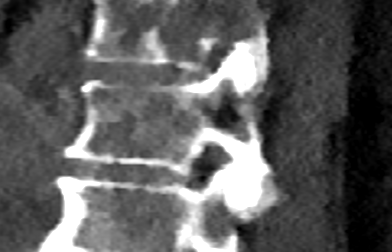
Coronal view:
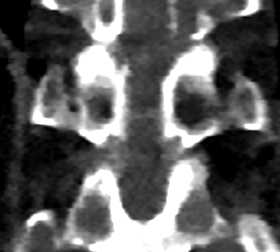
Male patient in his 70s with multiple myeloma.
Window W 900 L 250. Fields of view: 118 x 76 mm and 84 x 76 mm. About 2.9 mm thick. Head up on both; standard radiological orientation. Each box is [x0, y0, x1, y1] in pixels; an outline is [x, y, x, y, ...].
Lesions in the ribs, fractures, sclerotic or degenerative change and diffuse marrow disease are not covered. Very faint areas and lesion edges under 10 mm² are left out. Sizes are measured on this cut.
Sagittal and coronal CT close-ups of one vertebra, 40 keV virtual monoenergetic image; non-contrast, dual-layer spectral CT.
Thoracic spine.
The pictures are centered on T11. Also in view: T10 and T12.
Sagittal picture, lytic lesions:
- Lytic lesion, partly visible, outline [108, 0, 133, 0, 138, 7, 152, 0, 165, 0, 171, 6, 182, 0, 243, 0, 243, 24, 249, 36, 206, 33, 197, 43, 199, 61, 173, 61, 159, 31, 152, 28, 139, 33, 134, 53, 125, 53, 120, 47, 125, 30, 114, 28].
- Lytic lesion, 10 mm, outline [225, 97, 233, 101, 239, 118, 228, 127, 219, 127, 209, 117, 207, 111, 218, 109].
- Lytic lesion, 11 mm, outline [141, 214, 159, 216, 154, 219, 150, 229, 137, 229, 125, 224, 127, 219].
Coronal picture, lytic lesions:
- Lytic lesion, partly visible, outline [177, 0, 199, 0, 195, 12, 195, 30, 191, 33, 184, 31, 177, 24].
- Lytic lesion, 11 mm, outline [179, 92, 198, 96, 208, 109, 202, 120, 193, 126, 187, 125, 177, 116, 174, 105, 179, 99].
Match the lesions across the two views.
The lesion at [207, 97, 239, 127] (sagittal) is the one at [174, 92, 208, 126] (coronal): 10 mm front to back, 10 mm side to side, 10 mm tall.